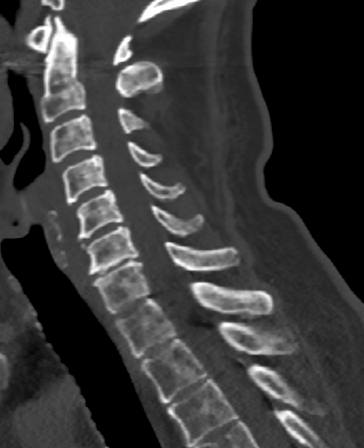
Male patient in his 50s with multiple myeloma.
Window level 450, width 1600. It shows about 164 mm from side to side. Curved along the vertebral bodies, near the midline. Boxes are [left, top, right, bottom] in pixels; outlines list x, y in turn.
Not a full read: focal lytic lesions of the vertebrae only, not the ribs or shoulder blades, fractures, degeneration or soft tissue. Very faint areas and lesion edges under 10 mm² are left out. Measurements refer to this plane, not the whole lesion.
Spine CT, sagittal reformat, conventional image; non-contrast, dual-layer spectral CT.
Levels shown: C1 to T4.
Spine lesions on this image:
- Focal lytic lesion, 6 mm, at [50, 86, 62, 92].
- Focal lytic lesion, 6 mm, at [57, 126, 66, 137].
- Focal lytic lesion, 6 mm, at [86, 217, 96, 229].
- Focal lytic lesion, 10 mm, at [97, 244, 108, 262].
- Focal lytic lesion, 9 mm, at [108, 287, 127, 301].
- Focal lytic lesion, 13 mm, at [126, 320, 142, 347].
- Focal lytic lesion, 17 mm, seen as 2 separate areas, of which the first was measured, [151, 360, 174, 394] and [173, 350, 192, 364].
- Focal lytic lesion, 18 mm, seen as 2 separate areas, of which the first was measured, outline [191, 399, 196, 399, 201, 402, 201, 406, 192, 406, 189, 411, 191, 415, 196, 415, 198, 417, 200, 432, 195, 438, 192, 437, 192, 433, 188, 426, 188, 423, 193, 418, 187, 417, 184, 419, 177, 413, 177, 410] and [208, 415, 214, 423].